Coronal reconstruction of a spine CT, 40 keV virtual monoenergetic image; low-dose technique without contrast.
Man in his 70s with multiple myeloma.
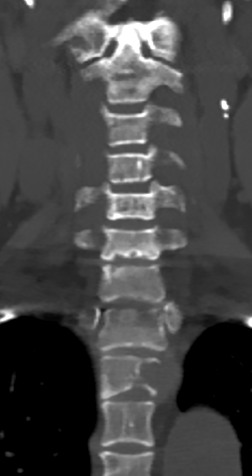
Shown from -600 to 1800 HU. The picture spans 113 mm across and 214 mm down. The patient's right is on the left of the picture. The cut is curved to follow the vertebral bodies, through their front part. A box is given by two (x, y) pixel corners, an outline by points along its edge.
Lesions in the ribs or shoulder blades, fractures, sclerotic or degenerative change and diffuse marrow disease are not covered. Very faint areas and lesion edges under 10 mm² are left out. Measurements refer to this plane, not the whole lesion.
Levels shown: C1 to T4.
Levels:
C1: (57, 16)-(178, 61)
C2: (81, 25)-(182, 103)
C3: (101, 105)-(180, 145)
C4: (107, 146)-(180, 183)
C5: (77, 182)-(184, 220)
C6: (75, 227)-(186, 260)
C7: (99, 264)-(165, 302)
T1: (97, 309)-(166, 350)
T2: (101, 355)-(160, 397)
T3: (101, 402)-(154, 445)
T4: (101, 452)-(152, 475)
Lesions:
- Lytic lesion, 9 x 6 mm, at (73, 35)-(89, 49).
- Lytic lesion, 16 x 6 mm, at (113, 65)-(147, 80).
- Lytic lesion, 6 x 4 mm, at (138, 311)-(149, 319).
- Lytic lesion, 11 x 7 mm, at (140, 363)-(156, 384).